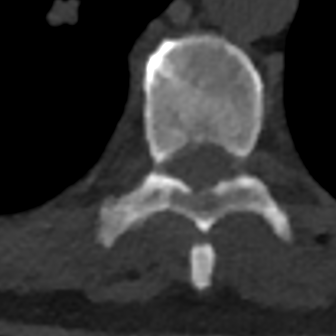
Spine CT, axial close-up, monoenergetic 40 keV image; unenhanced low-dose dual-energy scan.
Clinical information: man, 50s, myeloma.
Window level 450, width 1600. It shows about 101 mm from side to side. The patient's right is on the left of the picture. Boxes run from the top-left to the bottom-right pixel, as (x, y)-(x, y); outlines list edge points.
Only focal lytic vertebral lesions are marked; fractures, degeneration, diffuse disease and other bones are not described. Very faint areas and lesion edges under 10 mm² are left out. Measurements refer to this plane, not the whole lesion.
The slice lies in the thoracic spine.
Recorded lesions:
9 x 5 mm osteolytic lesion, at (192, 195)-(220, 210).
In all, one osteolytic lesion on this image.